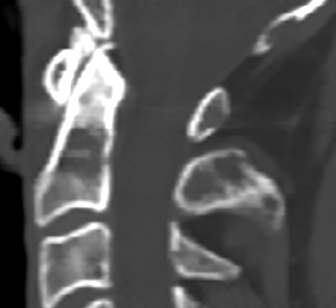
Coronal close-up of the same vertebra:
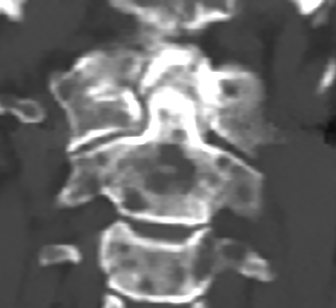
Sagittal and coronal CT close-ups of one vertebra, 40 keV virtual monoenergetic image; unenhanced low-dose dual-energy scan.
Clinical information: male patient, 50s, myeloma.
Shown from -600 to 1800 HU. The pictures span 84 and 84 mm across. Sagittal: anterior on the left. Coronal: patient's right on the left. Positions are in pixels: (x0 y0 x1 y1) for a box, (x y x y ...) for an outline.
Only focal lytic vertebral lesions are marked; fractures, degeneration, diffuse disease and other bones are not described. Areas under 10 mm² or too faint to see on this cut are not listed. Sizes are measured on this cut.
Cervical spine.
Centered on C2. Also in view: C1, C3 and C4.
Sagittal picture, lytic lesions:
[{"label": "lytic lesion", "size": "13 mm", "location": "(58 128 100 178)"}]
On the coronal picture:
[{"label": "lytic lesion", "size": "4 mm", "location": "(82 173 97 188)"},
{"label": "lytic lesion", "size": "7 mm", "location": "(125 189 145 210)"},
{"label": "lytic lesion", "size": "15 mm", "location": "(138 144 194 193)"},
{"label": "lytic lesion", "size": "12 mm", "location": "(192 233 218 277)"}]
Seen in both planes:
Sagittal (58 128 100 178) matches coronal (138 144 194 193); AP 11 mm, transverse 14 mm, craniocaudal 13 mm.